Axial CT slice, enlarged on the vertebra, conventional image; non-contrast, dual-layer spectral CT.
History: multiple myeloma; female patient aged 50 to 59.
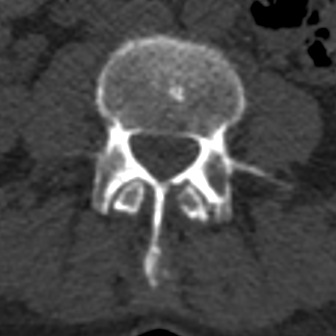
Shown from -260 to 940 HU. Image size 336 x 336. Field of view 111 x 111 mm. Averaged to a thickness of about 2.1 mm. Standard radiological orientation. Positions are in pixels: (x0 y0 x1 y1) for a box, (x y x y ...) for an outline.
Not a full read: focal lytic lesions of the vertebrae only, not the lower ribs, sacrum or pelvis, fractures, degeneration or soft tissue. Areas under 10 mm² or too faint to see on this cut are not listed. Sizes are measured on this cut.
Region: lumbar spine.
The vertebra's cross-section is at (90 34 263 273).
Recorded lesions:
No focal lytic lesion is marked on this image.